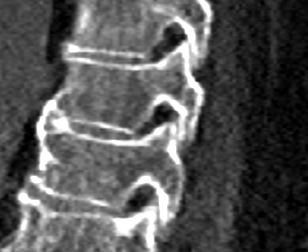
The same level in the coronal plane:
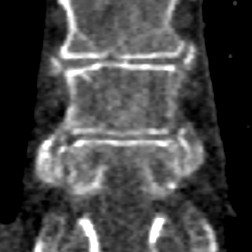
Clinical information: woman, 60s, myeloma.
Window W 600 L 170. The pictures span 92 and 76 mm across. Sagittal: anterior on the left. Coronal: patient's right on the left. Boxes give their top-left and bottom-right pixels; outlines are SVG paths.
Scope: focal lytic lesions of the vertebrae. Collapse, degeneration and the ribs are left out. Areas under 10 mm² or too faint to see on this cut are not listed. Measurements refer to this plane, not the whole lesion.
Sagittal and coronal CT close-ups of one vertebra, conventional image; unenhanced low-dose dual-energy scan.
Region: thoracic spine.
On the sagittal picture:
| Finding | Size | Location |
|---|---|---|
| focal osteolytic lesion | 12 x 7 mm | x1=125 y1=79 x2=149 y2=119 |
| focal osteolytic lesion | 9 x 4 mm | outline M54 136L63 148H69L75 153L68 162H64L50 147L49 143Z |
| focal osteolytic lesion | 9 x 8 mm | x1=110 y1=162 x2=140 y2=187 |
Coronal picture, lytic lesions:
| Finding | Size | Location |
|---|---|---|
| focal osteolytic lesion | 13 x 9 mm | x1=80 y1=4 x2=117 y2=33 |
| focal osteolytic lesion | 13 x 5 mm | x1=147 y1=81 x2=167 y2=121 |
| focal osteolytic lesion | 7 x 5 mm | x1=150 y1=164 x2=170 y2=183 |
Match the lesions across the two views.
The lesion at x1=125 y1=79 x2=149 y2=119 (sagittal) is the one at x1=147 y1=81 x2=167 y2=121 (coronal): 7 mm front to back, 6 mm side to side, 12 mm tall.
The lesion at x1=110 y1=162 x2=140 y2=187 (sagittal) is the one at x1=150 y1=164 x2=170 y2=183 (coronal): 9 mm front to back, 6 mm side to side, 8 mm tall.